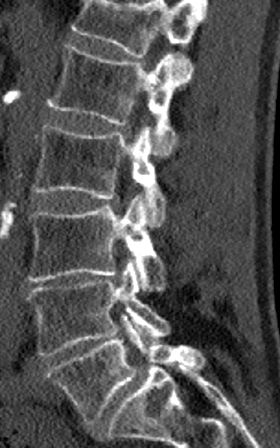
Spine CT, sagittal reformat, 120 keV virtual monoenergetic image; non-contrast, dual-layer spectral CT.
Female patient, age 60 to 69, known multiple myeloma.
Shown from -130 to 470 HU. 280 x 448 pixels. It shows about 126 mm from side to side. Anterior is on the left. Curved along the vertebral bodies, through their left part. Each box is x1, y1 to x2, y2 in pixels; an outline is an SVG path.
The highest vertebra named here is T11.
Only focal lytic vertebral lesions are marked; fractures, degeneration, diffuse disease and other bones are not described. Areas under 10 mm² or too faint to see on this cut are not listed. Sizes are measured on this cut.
Vertebrae in view: T11 to L5.
Vertebrae:
T11: x1=197 y1=0 x2=207 y2=16
T12: x1=70 y1=0 x2=201 y2=56
L1: x1=48 y1=45 x2=192 y2=156
L2: x1=33 y1=126 x2=165 y2=226
L3: x1=30 y1=195 x2=165 y2=291
L4: x1=28 y1=259 x2=170 y2=354
L5: x1=47 y1=323 x2=201 y2=424
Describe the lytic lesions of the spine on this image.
Osteolytic lesion, 10 mm, at x1=53 y1=140 x2=65 y2=160.
In all, one osteolytic lesion on this image.